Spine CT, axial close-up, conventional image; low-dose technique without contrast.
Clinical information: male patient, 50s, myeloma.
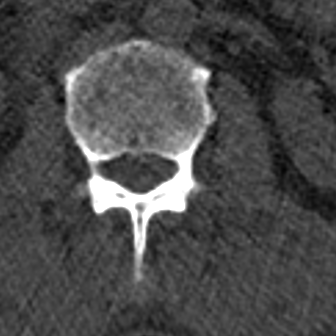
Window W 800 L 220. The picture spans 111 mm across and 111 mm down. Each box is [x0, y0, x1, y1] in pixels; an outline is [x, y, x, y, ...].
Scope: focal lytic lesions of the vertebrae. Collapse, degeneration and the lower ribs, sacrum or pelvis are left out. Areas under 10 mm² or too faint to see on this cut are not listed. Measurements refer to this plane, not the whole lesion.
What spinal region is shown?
Lumbar spine.
The vertebra's cross-section is at [65, 41, 214, 274].
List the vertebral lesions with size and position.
No lytic lesion was outlined on this cut.